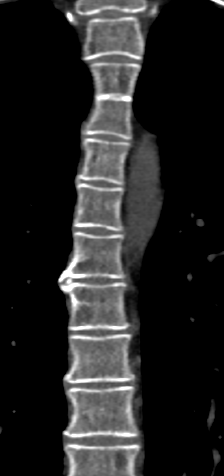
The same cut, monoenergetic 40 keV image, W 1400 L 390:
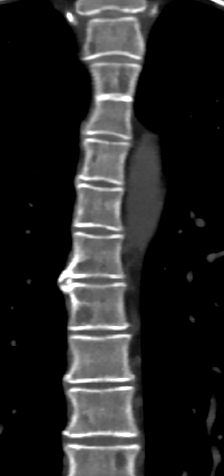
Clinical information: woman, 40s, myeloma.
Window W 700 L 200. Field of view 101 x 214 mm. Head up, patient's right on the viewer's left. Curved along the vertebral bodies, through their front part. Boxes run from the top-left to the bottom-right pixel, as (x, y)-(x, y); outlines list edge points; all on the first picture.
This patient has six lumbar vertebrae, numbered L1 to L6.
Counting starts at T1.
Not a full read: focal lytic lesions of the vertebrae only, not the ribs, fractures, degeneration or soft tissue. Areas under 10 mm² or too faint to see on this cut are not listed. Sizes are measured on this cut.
First image: coronal CT reformat of the spine, standard (polyenergetic) image; low-dose, no contrast.
The image shows T1 to T11.
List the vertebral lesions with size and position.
[{"label": "lytic lesion", "size": "8 mm", "location": "(89, 36)-(95, 52)"},
{"label": "lytic lesion", "size": "9 mm", "location": "(118, 73)-(128, 92)"},
{"label": "lytic lesion", "size": "9 mm", "location": "(78, 260)-(97, 269)"},
{"label": "lytic lesion", "size": "8 mm", "location": "(76, 307)-(90, 322)"},
{"label": "lytic lesion", "size": "8 mm", "location": "(115, 452)-(125, 468)"}]